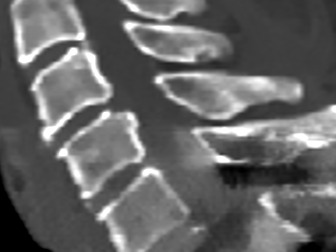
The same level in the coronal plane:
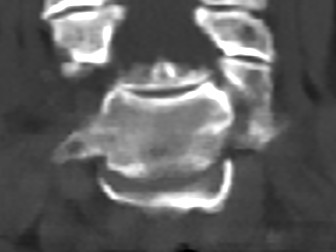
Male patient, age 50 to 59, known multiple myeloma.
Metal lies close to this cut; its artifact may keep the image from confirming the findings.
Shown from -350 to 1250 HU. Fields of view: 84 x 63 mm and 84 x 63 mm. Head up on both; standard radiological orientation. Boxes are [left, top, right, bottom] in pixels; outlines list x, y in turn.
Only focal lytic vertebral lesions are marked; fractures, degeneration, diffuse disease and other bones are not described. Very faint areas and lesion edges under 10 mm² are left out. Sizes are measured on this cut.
Sagittal and coronal CT close-ups of one vertebra, monoenergetic 40 keV image; low-dose, no contrast.
Cervical and thoracic spine.
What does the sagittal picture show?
No focal lytic lesion is marked on this image.
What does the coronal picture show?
No focal lytic lesion is marked on this image.